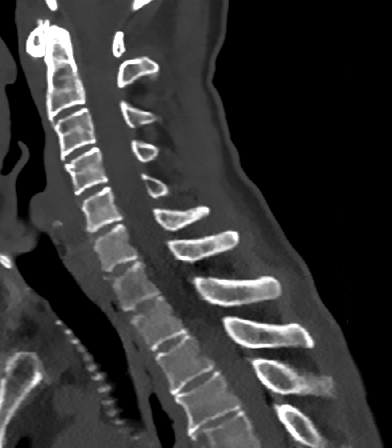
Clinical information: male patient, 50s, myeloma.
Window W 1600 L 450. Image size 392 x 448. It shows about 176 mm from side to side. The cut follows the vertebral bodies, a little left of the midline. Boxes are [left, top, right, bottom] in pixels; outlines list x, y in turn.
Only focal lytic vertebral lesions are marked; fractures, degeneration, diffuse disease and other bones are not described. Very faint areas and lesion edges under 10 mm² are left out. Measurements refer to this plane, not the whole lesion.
Spine CT, sagittal reformat, monoenergetic 40 keV image; low-dose technique without contrast.
The image shows C1 to T4.
Vertebrae:
C1: [26, 20, 124, 56]
C2: [44, 23, 159, 119]
C3: [55, 101, 157, 159]
C4: [65, 142, 158, 193]
C5: [81, 175, 167, 231]
C6: [93, 206, 208, 271]
C7: [113, 231, 238, 309]
T1: [132, 277, 281, 349]
T2: [156, 318, 311, 393]
T3: [175, 359, 331, 432]
T4: [192, 405, 323, 447]
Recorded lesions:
Focal osteolytic lesion, 9 by 6 mm, at [53, 68, 66, 87]. Focal osteolytic lesion, partly shown, at [198, 434, 208, 447].
In all, two focal osteolytic lesions on this image.